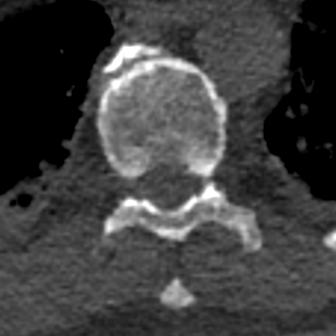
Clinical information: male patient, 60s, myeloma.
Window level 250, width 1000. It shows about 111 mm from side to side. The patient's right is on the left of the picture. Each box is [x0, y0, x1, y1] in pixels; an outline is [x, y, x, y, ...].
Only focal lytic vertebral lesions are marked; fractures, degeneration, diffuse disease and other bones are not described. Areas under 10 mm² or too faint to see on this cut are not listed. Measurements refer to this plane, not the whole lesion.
Axial CT of the spine, zoomed in, standard (polyenergetic) image; unenhanced low-dose dual-energy scan.
Thoracic spine.
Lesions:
| Finding | Size | Location |
|---|---|---|
| lytic lesion | 7 by 4 mm | [130, 129, 148, 146] |
| lytic lesion | 7 by 5 mm | [182, 76, 201, 90] |
| lytic lesion | 7 by 4 mm | [202, 129, 216, 146] |